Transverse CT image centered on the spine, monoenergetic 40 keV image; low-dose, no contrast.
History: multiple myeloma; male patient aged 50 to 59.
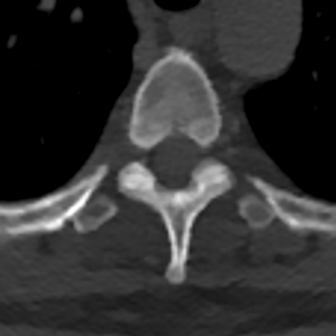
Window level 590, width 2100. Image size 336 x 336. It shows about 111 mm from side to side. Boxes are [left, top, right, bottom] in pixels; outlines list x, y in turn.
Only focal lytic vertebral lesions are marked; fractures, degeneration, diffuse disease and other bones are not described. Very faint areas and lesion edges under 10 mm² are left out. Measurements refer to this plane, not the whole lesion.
Thoracic spine.
Spine lesions on this image:
No focal lytic lesion is marked on this image.